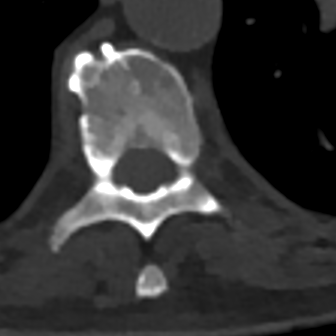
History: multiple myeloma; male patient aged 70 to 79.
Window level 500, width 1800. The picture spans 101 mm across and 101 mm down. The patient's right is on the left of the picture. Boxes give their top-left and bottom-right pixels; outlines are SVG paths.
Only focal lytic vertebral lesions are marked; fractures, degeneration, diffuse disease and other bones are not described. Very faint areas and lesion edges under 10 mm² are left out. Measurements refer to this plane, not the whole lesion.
Axial CT slice, enlarged on the vertebra, virtual monoenergetic reconstruction at 40 keV; unenhanced low-dose dual-energy scan.
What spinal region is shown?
Thoracic spine.
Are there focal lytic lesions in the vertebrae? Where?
No lytic lesion is recorded on this cut.